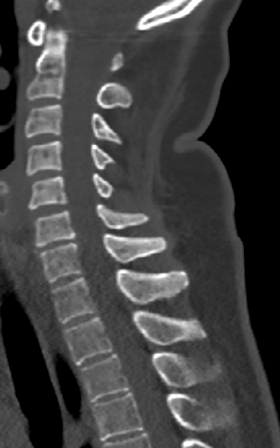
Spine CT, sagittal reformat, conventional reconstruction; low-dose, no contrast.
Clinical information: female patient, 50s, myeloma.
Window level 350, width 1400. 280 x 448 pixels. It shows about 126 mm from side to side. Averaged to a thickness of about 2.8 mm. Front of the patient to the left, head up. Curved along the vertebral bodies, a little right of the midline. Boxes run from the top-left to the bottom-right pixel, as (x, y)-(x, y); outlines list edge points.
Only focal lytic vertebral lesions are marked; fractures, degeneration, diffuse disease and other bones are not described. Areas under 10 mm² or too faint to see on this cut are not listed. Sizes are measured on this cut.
Levels shown: C1 to T5.
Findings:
- 1.1 x 0.8 cm focal osteolytic lesion, at (183, 402)-(199, 423).